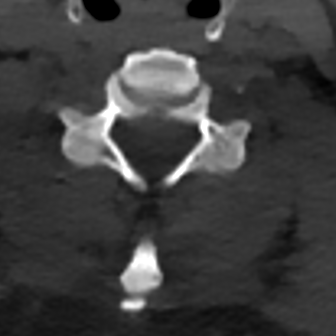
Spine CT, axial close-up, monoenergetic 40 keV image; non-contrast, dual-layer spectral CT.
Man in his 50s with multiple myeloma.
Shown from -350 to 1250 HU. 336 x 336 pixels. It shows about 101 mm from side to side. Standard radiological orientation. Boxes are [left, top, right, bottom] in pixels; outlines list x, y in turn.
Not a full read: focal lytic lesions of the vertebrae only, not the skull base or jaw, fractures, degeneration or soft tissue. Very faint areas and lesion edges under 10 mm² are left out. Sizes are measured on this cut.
Cervical spine.
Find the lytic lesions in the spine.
No lytic lesion is recorded on this cut.